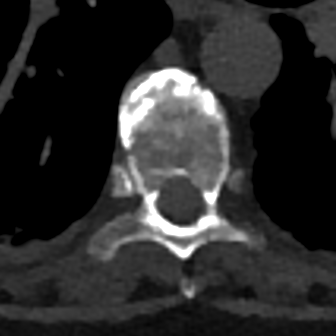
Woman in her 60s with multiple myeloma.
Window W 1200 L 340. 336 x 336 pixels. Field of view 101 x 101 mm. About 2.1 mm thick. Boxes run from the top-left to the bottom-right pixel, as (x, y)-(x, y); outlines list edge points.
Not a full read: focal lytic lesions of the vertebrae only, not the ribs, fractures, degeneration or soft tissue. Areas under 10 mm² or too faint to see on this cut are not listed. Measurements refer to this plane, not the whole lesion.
Spine CT, axial close-up, monoenergetic 40 keV image; unenhanced low-dose dual-energy scan.
Thoracic spine.
The vertebra's cross-section is at (90, 90)-(255, 258).
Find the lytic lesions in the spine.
No lytic lesion is recorded on this cut.